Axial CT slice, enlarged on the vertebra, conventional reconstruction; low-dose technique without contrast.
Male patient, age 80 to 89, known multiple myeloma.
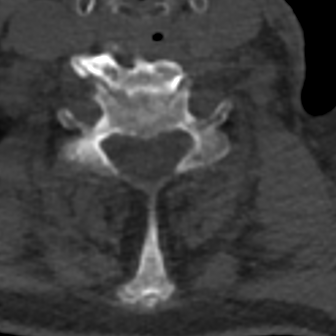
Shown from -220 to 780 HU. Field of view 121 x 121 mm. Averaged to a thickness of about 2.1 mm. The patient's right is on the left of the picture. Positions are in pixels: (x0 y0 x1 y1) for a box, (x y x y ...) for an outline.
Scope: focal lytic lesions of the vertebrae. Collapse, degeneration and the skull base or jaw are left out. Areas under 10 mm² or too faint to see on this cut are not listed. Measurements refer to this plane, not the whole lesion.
Cervical spine.
Levels in the slice: C5, C6 and C7.
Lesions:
No lytic lesion was outlined on this cut.